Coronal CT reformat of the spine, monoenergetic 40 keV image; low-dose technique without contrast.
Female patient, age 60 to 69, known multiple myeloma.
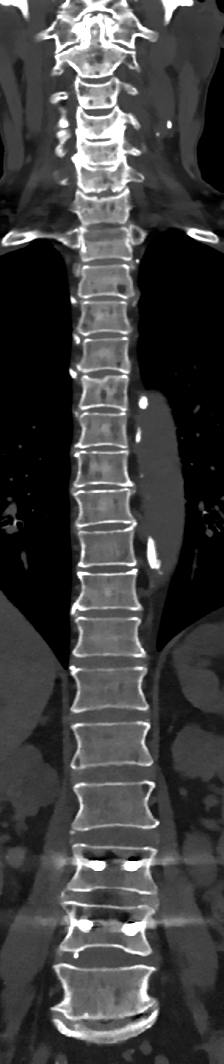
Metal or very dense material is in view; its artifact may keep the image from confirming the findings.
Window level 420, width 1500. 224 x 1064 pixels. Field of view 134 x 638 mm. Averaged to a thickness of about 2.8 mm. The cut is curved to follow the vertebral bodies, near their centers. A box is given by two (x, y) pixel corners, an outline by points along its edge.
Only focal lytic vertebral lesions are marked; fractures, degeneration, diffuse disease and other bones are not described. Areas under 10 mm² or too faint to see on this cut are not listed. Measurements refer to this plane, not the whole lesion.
Levels shown: C1 to L5.
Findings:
| Label | Size on this cut | Position |
|---|---|---|
| focal osteolytic lesion | 6 mm | (95, 53)-(102, 62) |
| focal osteolytic lesion | 6 mm | (80, 87)-(87, 94) |
| focal osteolytic lesion | 5 mm | (105, 97)-(110, 103) |
| focal osteolytic lesion | 6 mm | (117, 285)-(125, 293) |
| focal osteolytic lesion | 8 mm | (86, 306)-(94, 318) |
| focal osteolytic lesion | 7 mm | (100, 389)-(106, 400) |
| focal osteolytic lesion | 9 mm | (114, 386)-(123, 399) |
| focal osteolytic lesion | 8 mm | (110, 422)-(118, 434) |
| focal osteolytic lesion | 12 mm | (82, 454)-(90, 473) |
| focal osteolytic lesion | 6 mm | (115, 463)-(121, 470) |
| focal osteolytic lesion | 8 mm | (118, 549)-(127, 559) |
| focal osteolytic lesion | 6 mm | (142, 784)-(148, 793) |
| focal osteolytic lesion | 5 mm | (77, 907)-(81, 914) |